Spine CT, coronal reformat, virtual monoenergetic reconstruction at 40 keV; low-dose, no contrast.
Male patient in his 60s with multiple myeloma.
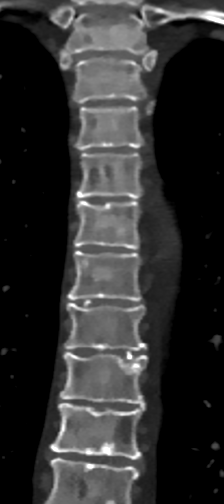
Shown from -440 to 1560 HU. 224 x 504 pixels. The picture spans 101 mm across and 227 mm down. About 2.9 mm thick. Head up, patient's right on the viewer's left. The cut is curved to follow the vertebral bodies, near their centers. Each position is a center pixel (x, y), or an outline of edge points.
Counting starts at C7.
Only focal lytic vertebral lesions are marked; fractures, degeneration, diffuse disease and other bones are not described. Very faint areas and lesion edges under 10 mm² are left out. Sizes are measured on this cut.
Vertebrae in view: C7 to T10.
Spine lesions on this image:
Focal osteolytic lesion, 0.8 x 0.4 cm, at center (94, 176). 0.6 x 0.3 cm focal osteolytic lesion, at center (109, 171). 0.6 x 0.5 cm focal osteolytic lesion, at center (87, 279). Focal osteolytic lesion, 0.6 x 0.4 cm, at center (78, 372). Focal osteolytic lesion, 1.6 x 0.9 cm, at center (121, 432). Focal osteolytic lesion, 0.9 x 0.4 cm, seen as 2 separate areas, of which the first was measured, center (83, 487) and center (73, 479).
Total: six focal osteolytic lesions. Largest: 1.6 x 0.9 cm.